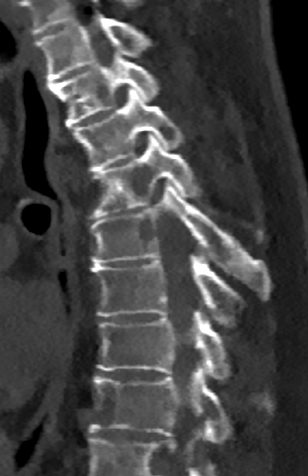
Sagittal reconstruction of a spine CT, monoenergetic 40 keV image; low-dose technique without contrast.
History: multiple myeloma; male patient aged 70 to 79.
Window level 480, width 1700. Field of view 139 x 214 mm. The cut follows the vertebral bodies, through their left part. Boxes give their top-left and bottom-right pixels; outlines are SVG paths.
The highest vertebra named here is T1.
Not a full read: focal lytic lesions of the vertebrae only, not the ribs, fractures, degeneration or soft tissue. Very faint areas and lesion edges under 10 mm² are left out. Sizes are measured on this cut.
Levels shown: T1 to T10.
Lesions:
8 x 6 mm focal lytic lesion, at x1=96 y1=82 x2=108 y2=97. 16 x 8 mm focal lytic lesion, outline M85 130L102 132L103 135L95 138L102 144L106 152L105 154L97 152L87 138L79 132Z. Focal lytic lesion, 14 x 10 mm, at x1=131 y1=166 x2=153 y2=194. 11 x 6 mm focal lytic lesion, at x1=140 y1=219 x2=152 y2=242. Focal lytic lesion, 15 x 8 mm, at x1=108 y1=332 x2=130 y2=361. 14 x 8 mm focal lytic lesion, at x1=96 y1=397 x2=115 y2=426. Focal lytic lesion, partly shown, at x1=150 y1=444 x2=169 y2=475.
In all, seven focal lytic lesions on this image.